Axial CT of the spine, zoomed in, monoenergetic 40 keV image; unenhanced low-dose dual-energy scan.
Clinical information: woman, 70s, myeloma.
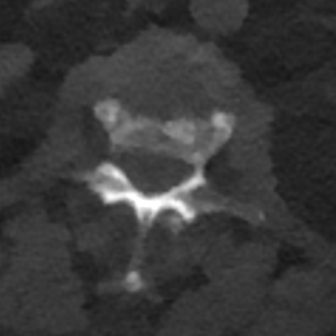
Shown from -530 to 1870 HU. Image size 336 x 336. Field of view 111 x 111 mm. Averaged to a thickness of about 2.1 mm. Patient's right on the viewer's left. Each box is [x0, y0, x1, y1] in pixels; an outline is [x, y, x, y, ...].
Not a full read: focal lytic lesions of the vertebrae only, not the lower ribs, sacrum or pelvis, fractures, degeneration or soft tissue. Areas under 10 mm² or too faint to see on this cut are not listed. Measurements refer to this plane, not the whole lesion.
Region: lumbar spine.
The slice passes through L2.
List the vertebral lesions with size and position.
No lytic lesion was outlined on this cut.